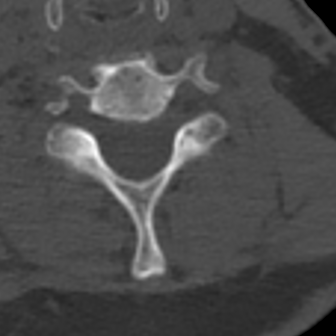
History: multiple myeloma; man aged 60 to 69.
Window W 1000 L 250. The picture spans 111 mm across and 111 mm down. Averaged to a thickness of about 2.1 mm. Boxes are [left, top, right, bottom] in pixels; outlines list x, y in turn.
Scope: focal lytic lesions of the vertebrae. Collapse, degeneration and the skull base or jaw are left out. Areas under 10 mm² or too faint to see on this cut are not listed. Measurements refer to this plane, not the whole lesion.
Transverse CT image centered on the spine, virtual monoenergetic reconstruction at 120 keV; unenhanced low-dose dual-energy scan.
Region: cervical spine.
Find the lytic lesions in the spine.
No focal lytic lesion is marked on this image.